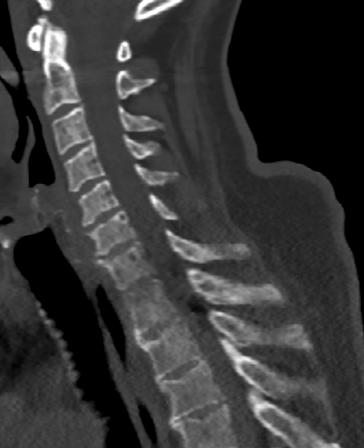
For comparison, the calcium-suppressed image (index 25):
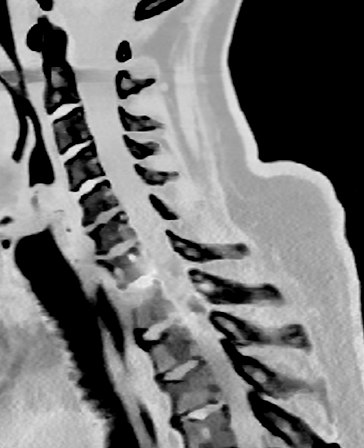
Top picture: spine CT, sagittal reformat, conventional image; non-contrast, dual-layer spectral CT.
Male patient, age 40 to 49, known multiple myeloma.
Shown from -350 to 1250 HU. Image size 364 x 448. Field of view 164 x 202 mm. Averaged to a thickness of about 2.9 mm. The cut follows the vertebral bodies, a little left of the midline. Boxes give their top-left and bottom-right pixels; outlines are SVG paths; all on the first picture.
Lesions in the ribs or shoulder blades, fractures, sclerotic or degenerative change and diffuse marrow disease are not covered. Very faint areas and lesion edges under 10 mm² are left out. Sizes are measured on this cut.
Vertebrae in view: C1 to T4.
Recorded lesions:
6 mm osteolytic lesion, at x1=51 y1=71 x2=60 y2=83. 4 mm osteolytic lesion, at x1=114 y1=268 x2=122 y2=274.
Summary: two osteolytic lesions.